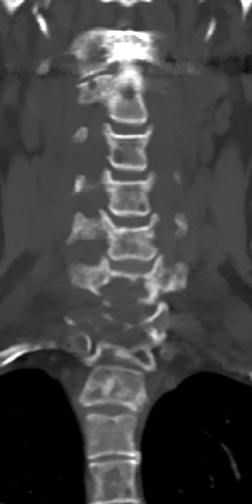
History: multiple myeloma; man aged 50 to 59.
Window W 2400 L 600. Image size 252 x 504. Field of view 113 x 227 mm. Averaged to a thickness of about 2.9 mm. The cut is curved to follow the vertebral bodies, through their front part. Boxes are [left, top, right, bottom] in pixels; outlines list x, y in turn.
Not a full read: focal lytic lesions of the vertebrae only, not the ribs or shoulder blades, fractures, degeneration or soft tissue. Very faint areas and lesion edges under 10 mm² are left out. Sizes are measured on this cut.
Coronal reconstruction of a spine CT, virtual monoenergetic reconstruction at 40 keV; unenhanced low-dose dual-energy scan.
Levels shown: C1 to T4.
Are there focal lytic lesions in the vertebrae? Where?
0.6 x 0.6 cm focal lytic lesion, at [122, 86, 134, 99]. Focal lytic lesion, 0.7 x 0.5 cm, at [114, 150, 128, 162]. Focal lytic lesion, 2.8 x 2.0 cm, in 3 parts (size of the first), outline [114, 278, 126, 278, 131, 282, 140, 278, 143, 280, 147, 295, 138, 297, 137, 303, 154, 306, 154, 311, 139, 319, 137, 325, 142, 331, 140, 335, 131, 335, 135, 326, 129, 322, 120, 321, 108, 310, 111, 303, 103, 298, 101, 287], [90, 328, 106, 341] and [136, 351, 147, 361]. Focal lytic lesion, 0.6 x 0.4 cm, in 2 parts (size of the first), [88, 389, 100, 397] and [97, 370, 110, 378]. Focal lytic lesion, 1.4 x 1.0 cm, outline [125, 371, 134, 375, 135, 380, 138, 382, 139, 390, 133, 392, 126, 386, 125, 382, 122, 381, 119, 390, 114, 395, 110, 395, 114, 386, 114, 380, 124, 380, 127, 377]. 1.5 x 0.8 cm focal lytic lesion, at [103, 468, 121, 499].
Total: six focal lytic lesions. The largest measures 2.8 x 2.0 cm.